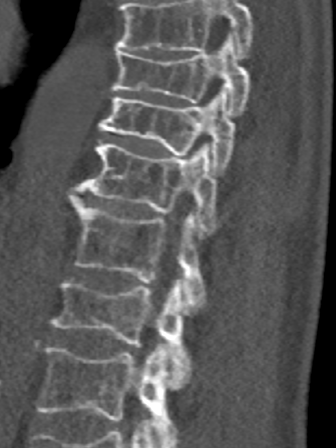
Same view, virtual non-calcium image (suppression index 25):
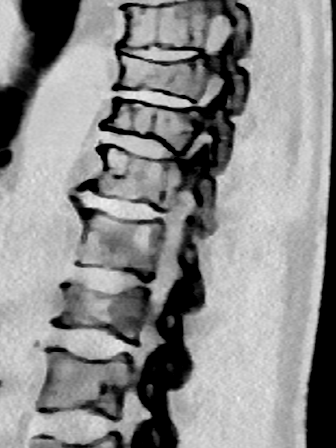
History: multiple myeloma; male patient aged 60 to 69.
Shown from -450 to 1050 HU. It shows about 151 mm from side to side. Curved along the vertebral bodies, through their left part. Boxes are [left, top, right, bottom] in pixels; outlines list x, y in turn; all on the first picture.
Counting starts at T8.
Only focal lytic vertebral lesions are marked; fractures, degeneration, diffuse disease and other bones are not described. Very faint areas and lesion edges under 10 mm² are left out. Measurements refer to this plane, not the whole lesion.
First image: spine CT, sagittal reformat, conventional reconstruction; non-contrast, dual-layer spectral CT.
Levels shown: T8 to L3.
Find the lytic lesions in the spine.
Focal osteolytic lesion, 27 mm, seen as 2 separate areas, of which the first was measured, outline [136, 7, 139, 8, 140, 16, 147, 10, 157, 11, 154, 14, 155, 17, 163, 17, 166, 14, 164, 9, 171, 9, 173, 19, 179, 19, 187, 24, 184, 38, 162, 42, 159, 38, 159, 28, 156, 26, 153, 37, 141, 44, 132, 44, 129, 41, 133, 36, 133, 29, 142, 25, 142, 20, 135, 16, 134, 10] and [192, 15, 204, 42]. Focal osteolytic lesion, 13 mm, seen as 3 separate areas, of which the first was measured, [122, 58, 150, 80], [154, 67, 169, 86] and [172, 75, 186, 90]. 17 mm focal osteolytic lesion, seen as 3 separate areas, of which the first was measured, outline [158, 111, 165, 113, 166, 116, 163, 118, 163, 122, 167, 127, 170, 125, 172, 118, 177, 117, 181, 125, 187, 125, 191, 128, 188, 129, 184, 126, 180, 130, 174, 132, 172, 134, 173, 137, 169, 139, 162, 137, 156, 128], [135, 107, 152, 132] and [116, 113, 130, 128]. 19 mm focal osteolytic lesion, seen as 5 separate areas, of which the first was measured, [103, 178, 143, 196], [107, 149, 127, 173], [148, 163, 160, 185], [168, 172, 179, 185] and [131, 161, 141, 169]. 10 mm focal osteolytic lesion, at [86, 232, 100, 254]. Focal osteolytic lesion, 12 mm, at [133, 225, 149, 250]. Focal osteolytic lesion, 16 mm, at [76, 304, 108, 321]. Focal osteolytic lesion, 6 mm, at [57, 395, 69, 403].
Summary: eight focal osteolytic lesions. Largest: 27 mm.